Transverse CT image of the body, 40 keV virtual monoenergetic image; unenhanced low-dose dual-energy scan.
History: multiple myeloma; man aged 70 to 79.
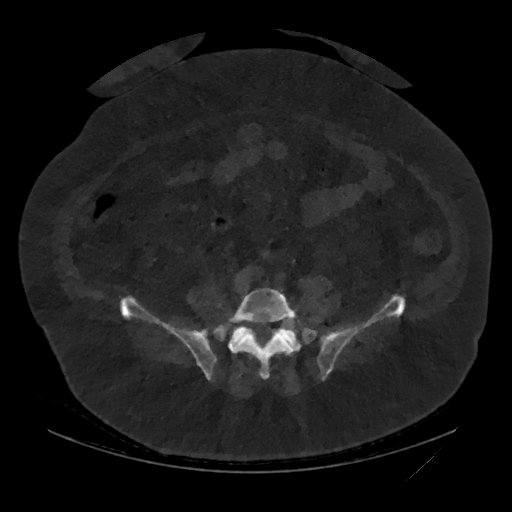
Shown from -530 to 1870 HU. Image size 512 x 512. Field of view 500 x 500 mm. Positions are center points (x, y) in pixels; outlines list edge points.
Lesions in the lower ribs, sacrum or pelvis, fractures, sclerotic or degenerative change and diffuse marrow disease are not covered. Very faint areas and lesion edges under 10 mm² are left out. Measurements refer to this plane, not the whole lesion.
The slice lies in the lumbar spine.
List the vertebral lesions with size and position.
No focal lytic lesion is marked on this image.